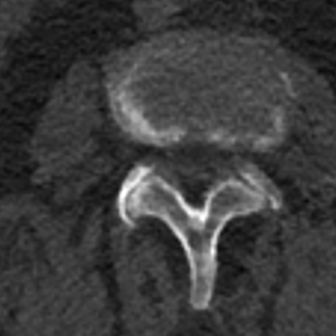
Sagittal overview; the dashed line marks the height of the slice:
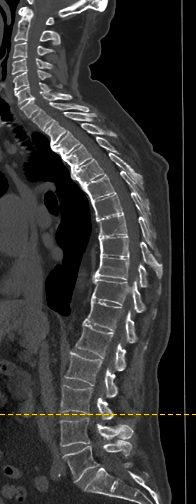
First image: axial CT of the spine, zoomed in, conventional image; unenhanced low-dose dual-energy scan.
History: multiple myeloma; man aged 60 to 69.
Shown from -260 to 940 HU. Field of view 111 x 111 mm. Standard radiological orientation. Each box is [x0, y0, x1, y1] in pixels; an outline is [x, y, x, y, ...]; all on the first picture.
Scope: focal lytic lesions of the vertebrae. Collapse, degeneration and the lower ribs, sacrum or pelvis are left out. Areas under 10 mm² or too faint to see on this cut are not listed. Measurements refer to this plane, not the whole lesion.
The slice cuts parts of L3 and L4.
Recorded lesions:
No focal lytic lesion is marked on this image.